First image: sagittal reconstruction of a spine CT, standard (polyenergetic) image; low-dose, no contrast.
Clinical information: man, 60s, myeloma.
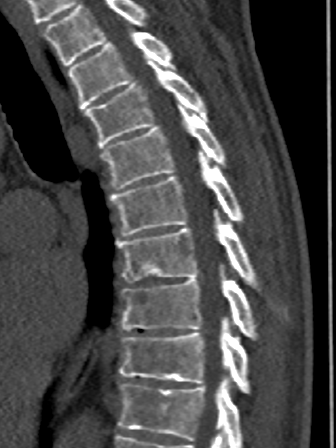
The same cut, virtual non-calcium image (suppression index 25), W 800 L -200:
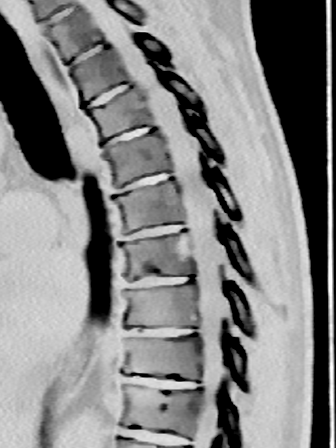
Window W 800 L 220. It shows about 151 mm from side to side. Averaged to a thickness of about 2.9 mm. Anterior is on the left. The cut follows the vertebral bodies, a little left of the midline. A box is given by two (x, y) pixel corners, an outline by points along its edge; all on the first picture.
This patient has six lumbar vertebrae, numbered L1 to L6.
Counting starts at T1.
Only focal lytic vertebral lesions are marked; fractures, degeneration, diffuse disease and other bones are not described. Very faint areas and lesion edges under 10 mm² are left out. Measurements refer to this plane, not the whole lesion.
The image shows T1 to T11.
Spine lesions on this image:
| Label | Size on this cut | Position |
|---|---|---|
| focal osteolytic lesion | 5 x 4 mm | (131, 261)-(139, 272) |
| focal osteolytic lesion | 12 x 6 mm | (176, 234)-(190, 260) |
| focal osteolytic lesion | 6 x 5 mm | (136, 290)-(147, 302) |